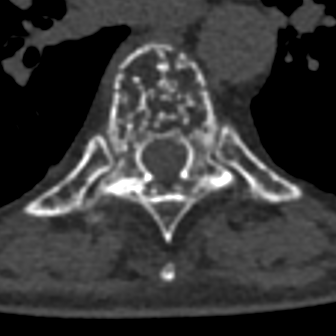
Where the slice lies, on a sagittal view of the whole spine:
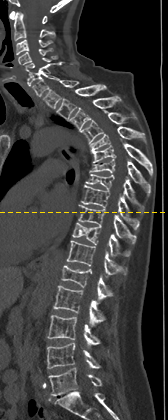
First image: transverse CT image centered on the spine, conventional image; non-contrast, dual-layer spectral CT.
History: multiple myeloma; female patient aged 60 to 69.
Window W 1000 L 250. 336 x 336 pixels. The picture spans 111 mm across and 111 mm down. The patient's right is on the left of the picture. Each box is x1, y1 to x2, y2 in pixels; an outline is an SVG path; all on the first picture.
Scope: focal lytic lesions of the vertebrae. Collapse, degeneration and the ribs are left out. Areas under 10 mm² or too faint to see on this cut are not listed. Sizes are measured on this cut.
The slice cuts parts of T9 and T10.
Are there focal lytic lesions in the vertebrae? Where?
24 x 14 mm focal lytic lesion, in 4 parts (size of the first), outline M150 52L159 58L156 63L159 73L156 88L162 92L158 94L156 88H146L139 76L132 75L130 78L138 90V102L132 111L119 117L118 106L127 102V93L121 86L124 70L131 62Z, outline M169 53L176 54L174 60L176 69L189 68L194 72V80L200 96L197 106L203 111L205 117L200 125L193 127L190 132H182L177 126L164 132L157 131L163 122L174 121L187 124L189 122L187 108L195 105L192 93L188 91L182 94L178 90L177 81L167 76L172 68L166 57Z, outline M155 98L162 101L177 99L181 102L177 105L176 111L168 112L161 109L152 119L148 102Z and x1=133 y1=113 x2=143 y2=125; about -30 HU inside.
Total: one focal lytic lesion.